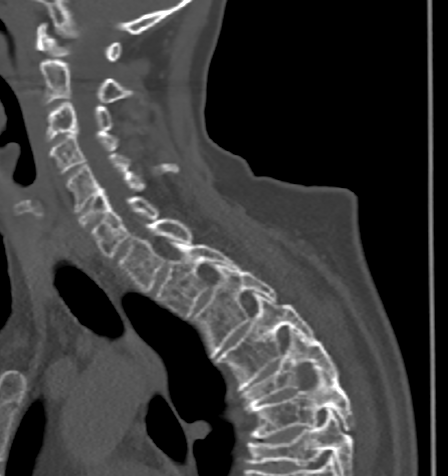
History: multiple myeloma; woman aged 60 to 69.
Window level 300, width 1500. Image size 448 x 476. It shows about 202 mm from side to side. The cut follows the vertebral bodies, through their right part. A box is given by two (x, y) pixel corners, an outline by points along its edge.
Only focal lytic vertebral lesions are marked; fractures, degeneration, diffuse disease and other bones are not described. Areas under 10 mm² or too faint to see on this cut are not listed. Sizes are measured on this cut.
Sagittal CT reformat of the spine, standard (polyenergetic) image; non-contrast, dual-layer spectral CT.
The image shows C1 to T8.
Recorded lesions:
- 9 x 5 mm osteolytic lesion, at (55, 113)-(69, 128).
- 5 x 3 mm osteolytic lesion, in 2 parts (size of the first), (98, 226)-(105, 236) and (105, 244)-(111, 252).
- 8 x 2 mm osteolytic lesion, at (170, 301)-(185, 309).
- 12 x 8 mm osteolytic lesion, at (211, 313)-(230, 339); mean about 50 HU.
- 14 x 9 mm osteolytic lesion, outline (242, 343) (251, 347) (251, 351) (247, 356) (253, 363) (255, 368) (253, 371) (251, 371) (247, 365) (238, 362) (237, 358) (233, 355) (233, 352); mean about 30 HU.
- 10 x 8 mm osteolytic lesion, at (278, 406)-(296, 424); mean about 40 HU.
- 5 x 3 mm osteolytic lesion, at (303, 450)-(314, 456).